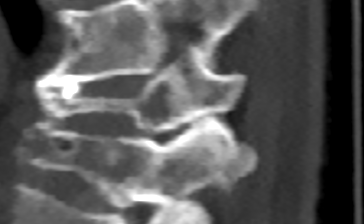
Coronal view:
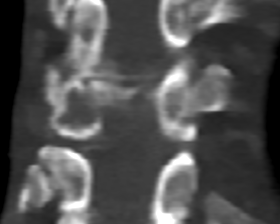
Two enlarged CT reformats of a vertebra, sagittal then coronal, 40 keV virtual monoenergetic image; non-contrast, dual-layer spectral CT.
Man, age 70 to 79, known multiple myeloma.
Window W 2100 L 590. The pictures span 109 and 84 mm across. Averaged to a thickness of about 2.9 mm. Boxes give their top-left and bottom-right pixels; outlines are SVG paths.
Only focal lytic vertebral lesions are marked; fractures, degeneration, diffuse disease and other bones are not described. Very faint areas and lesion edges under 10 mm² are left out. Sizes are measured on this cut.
Thoracic and lumbar spine.
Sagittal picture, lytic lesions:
11 x 8 mm osteolytic lesion, at x1=118 y1=17 x2=145 y2=52. Osteolytic lesion, 12 x 9 mm, at x1=140 y1=85 x2=171 y2=122. Osteolytic lesion, 15 x 9 mm, outline M125 147L132 148L136 157V168L121 180H115L88 164V161L93 159L114 165L126 156Z.
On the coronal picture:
Osteolytic lesion, 12 x 11 mm, at x1=60 y1=90 x2=99 y2=127.
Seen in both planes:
The lesion at x1=140 y1=85 x2=171 y2=122 (sagittal) is the one at x1=60 y1=90 x2=99 y2=127 (coronal): 9 mm front to back, 12 mm side to side, 11 mm tall.